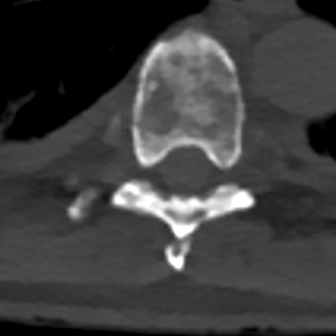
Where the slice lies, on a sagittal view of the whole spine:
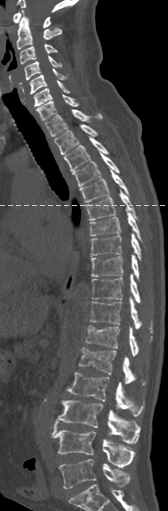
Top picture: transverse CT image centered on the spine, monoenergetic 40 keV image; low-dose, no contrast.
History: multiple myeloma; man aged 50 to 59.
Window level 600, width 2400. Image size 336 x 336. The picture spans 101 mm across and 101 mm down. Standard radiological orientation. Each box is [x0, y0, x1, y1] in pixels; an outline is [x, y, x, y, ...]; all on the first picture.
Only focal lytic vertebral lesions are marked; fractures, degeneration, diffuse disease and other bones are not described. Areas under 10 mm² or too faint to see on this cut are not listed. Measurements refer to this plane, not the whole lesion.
Levels in the slice: T5 and T6.
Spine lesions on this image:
| Finding | Size | Location |
|---|---|---|
| focal lytic lesion | 17 x 11 mm | [143, 78, 179, 134] |
| focal lytic lesion | 18 x 10 mm | in 2 parts (size of the first), outline [208, 78, 211, 78, 223, 93, 234, 96, 233, 127, 226, 128, 213, 137, 206, 136, 201, 130, 219, 119, 219, 105, 216, 99, 203, 94, 203, 86] and [225, 138, 234, 150] |